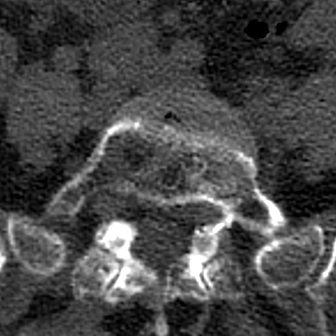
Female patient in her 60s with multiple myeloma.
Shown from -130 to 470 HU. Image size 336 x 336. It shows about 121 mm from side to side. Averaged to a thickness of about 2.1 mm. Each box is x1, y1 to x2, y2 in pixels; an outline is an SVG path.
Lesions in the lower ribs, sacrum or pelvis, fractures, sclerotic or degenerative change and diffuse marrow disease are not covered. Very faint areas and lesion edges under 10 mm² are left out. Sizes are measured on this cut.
Spine CT, axial close-up, monoenergetic 120 keV image; unenhanced low-dose dual-energy scan.
Lumbar spine.
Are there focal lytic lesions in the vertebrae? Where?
[{"label": "focal osteolytic lesion", "size": "13 mm", "location": "outline M99 162L106 167L111 176L106 179V183L101 186H94L92 190L87 187L83 193L80 183L90 179L89 174L98 167Z"},
{"label": "focal osteolytic lesion", "size": "9 mm", "location": "x1=123 y1=148 x2=143 y2=170"},
{"label": "focal osteolytic lesion", "size": "9 mm", "location": "x1=160 y1=162 x2=180 y2=186"}]